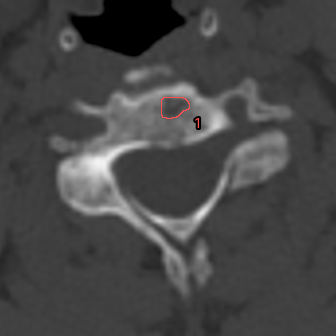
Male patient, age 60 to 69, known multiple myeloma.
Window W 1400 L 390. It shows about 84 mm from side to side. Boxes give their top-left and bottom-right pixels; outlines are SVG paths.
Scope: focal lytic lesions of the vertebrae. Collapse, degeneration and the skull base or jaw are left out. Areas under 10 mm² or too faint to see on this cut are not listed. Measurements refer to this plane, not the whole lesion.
Axial CT of the spine, zoomed in, virtual monoenergetic reconstruction at 80 keV; unenhanced low-dose dual-energy scan.
The slice lies in the cervical spine.
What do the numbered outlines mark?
1. Lytic lesion, 7 mm, at x1=162 y1=98 x2=188 y2=117.